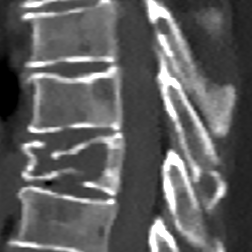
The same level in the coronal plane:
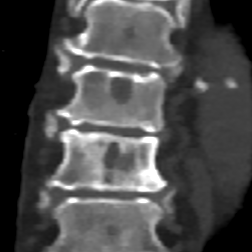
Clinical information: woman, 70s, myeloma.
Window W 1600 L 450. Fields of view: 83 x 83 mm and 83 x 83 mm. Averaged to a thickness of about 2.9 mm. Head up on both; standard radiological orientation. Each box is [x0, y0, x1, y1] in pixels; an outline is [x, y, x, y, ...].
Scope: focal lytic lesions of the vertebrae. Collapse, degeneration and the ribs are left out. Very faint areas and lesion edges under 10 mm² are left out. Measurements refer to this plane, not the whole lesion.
Sagittal and coronal CT close-ups of one vertebra, 40 keV virtual monoenergetic image; unenhanced low-dose dual-energy scan.
Region: thoracic spine.
Centered on T7. Neighbors in view: T6, T8 and T9.
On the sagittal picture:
11 x 7 mm lytic lesion, outline [103, 78, 109, 79, 110, 87, 115, 95, 112, 110, 106, 101, 93, 96, 93, 84]. Lytic lesion, 25 x 12 mm, outline [91, 144, 103, 144, 107, 152, 104, 167, 96, 178, 87, 181, 62, 179, 63, 175, 79, 171, 71, 165, 34, 174, 34, 168, 39, 164, 39, 159, 34, 153, 35, 149, 53, 147, 50, 157, 58, 160, 63, 155, 77, 154]. Lytic lesion, 11 x 7 mm, outline [59, 200, 80, 202, 85, 206, 80, 209, 77, 218, 59, 221, 54, 217].
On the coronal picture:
9 x 7 mm lytic lesion, outline [115, 77, 130, 81, 130, 97, 124, 103, 117, 103, 111, 95, 111, 80]. 11 x 8 mm lytic lesion, outline [111, 143, 115, 143, 120, 153, 130, 153, 130, 168, 109, 169, 105, 166, 105, 154].
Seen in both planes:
Sagittal [93, 78, 115, 110] matches coronal [111, 77, 131, 103]; AP 7 mm, transverse 7 mm, craniocaudal 11 mm.
Sagittal [34, 144, 107, 181] matches coronal [105, 143, 130, 169]; AP 24 mm, transverse 8 mm, craniocaudal 12 mm.